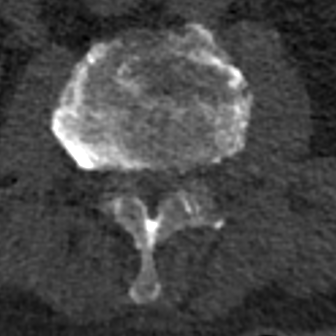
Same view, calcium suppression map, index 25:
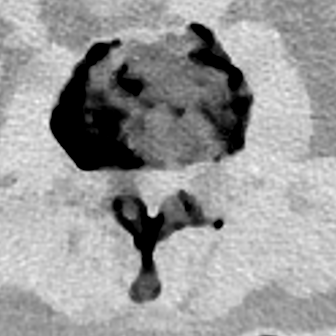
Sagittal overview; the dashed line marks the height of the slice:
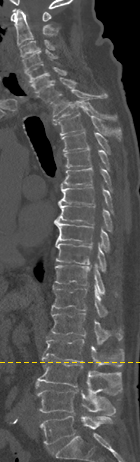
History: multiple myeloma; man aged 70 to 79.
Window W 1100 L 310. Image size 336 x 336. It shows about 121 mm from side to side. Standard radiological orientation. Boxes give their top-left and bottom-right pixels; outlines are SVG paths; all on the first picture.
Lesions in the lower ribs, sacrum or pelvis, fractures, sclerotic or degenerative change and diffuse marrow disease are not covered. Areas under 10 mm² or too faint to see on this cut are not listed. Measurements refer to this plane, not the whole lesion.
Top picture: axial CT of the spine, zoomed in, standard (polyenergetic) image; low-dose, no contrast.
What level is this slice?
Levels in the slice: L2 and L3.
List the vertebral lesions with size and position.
No focal lytic lesion is marked on this image.